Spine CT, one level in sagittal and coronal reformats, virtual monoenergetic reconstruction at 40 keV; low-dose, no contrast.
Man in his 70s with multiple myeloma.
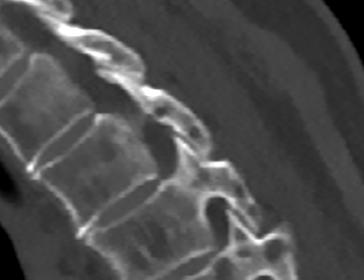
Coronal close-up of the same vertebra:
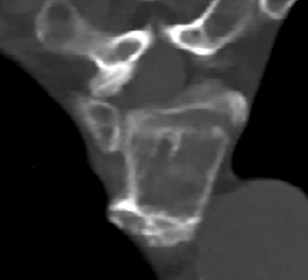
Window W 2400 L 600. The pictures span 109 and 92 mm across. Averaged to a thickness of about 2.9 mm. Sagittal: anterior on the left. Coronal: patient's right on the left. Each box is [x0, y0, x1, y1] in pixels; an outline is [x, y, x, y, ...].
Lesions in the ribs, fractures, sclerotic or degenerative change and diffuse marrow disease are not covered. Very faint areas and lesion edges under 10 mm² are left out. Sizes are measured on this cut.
Region: thoracic spine.
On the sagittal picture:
[{"label": "lytic lesion", "size": "partly visible", "location": "outline [7, 106, 15, 106, 19, 110, 16, 117, 32, 130, 36, 138, 32, 150, 25, 150, 12, 134, 10, 126, 0, 123, 1, 109]"},
{"label": "lytic lesion", "size": "11 x 8 mm", "location": "seen as 2 separate areas, of which the first was measured, [50, 158, 84, 189] and [72, 180, 107, 206]"},
{"label": "lytic lesion", "size": "6 x 5 mm", "location": "[99, 142, 114, 161]"},
{"label": "lytic lesion", "size": "14 x 8 mm", "location": "seen as 2 separate areas, of which the first was measured, [134, 220, 172, 260] and [128, 246, 146, 269]"},
{"label": "lytic lesion", "size": "partly visible", "location": "[216, 258, 231, 279]"}]
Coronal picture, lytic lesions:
[{"label": "lytic lesion", "size": "23 x 17 mm", "location": "outline [163, 139, 170, 144, 170, 154, 160, 172, 177, 182, 192, 181, 199, 188, 197, 193, 176, 204, 184, 210, 178, 214, 165, 206, 139, 203, 145, 192, 142, 184, 155, 163, 158, 146]"}]